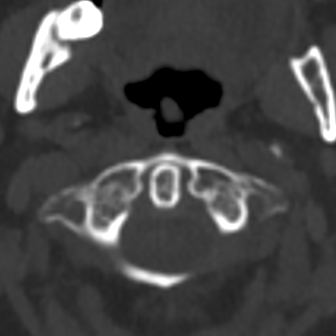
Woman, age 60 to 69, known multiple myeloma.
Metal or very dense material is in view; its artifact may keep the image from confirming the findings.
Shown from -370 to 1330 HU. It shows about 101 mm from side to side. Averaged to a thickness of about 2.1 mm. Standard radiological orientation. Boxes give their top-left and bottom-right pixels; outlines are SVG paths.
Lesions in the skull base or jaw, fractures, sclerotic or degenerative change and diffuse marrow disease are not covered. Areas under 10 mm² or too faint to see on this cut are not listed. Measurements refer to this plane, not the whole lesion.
Axial CT of the spine, zoomed in, conventional reconstruction; non-contrast, dual-layer spectral CT.
Levels in the slice: C1 and C2.
C1 lies at x1=36 y1=154 x2=287 y2=285.
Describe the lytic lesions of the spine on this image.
No focal lytic lesion is marked on this image.